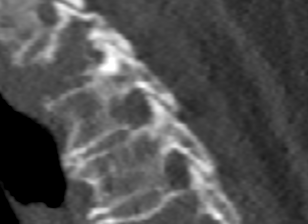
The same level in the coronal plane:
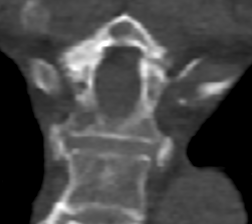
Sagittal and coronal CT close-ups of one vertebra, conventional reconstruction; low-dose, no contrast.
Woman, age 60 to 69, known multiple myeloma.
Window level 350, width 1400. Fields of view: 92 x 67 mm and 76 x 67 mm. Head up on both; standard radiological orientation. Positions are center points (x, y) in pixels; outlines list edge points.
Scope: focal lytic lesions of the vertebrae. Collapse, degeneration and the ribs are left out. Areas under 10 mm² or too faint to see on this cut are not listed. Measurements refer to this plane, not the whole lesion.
Thoracic spine.
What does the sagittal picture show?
1.7 x 1.1 cm focal osteolytic lesion, outline (74, 22) (85, 25) (79, 43) (87, 62) (85, 68) (76, 74) (59, 75) (47, 66) (57, 57) (60, 38); mean about 80 HU. 1.5 x 0.9 cm focal osteolytic lesion, outline (80, 92) (95, 97) (98, 108) (92, 122) (97, 124) (98, 128) (92, 136) (78, 142) (83, 119) (74, 109) (67, 106) (67, 101); mean about 90 HU. Focal osteolytic lesion, 0.6 x 0.4 cm, at center (118, 113). Focal osteolytic lesion, 0.8 x 0.6 cm, outline (142, 140) (156, 142) (157, 149) (141, 161) (135, 153) (135, 145). Partly visible focal osteolytic lesion, outline (176, 201) (189, 205) (185, 215) (186, 223) (135, 223) (151, 219); mean about 60 HU.
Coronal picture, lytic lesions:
0.6 x 0.4 cm focal osteolytic lesion, at center (85, 119). 1.0 x 0.6 cm focal osteolytic lesion, outline (134, 165) (140, 167) (133, 181) (136, 185) (136, 194) (125, 195) (120, 190) (120, 178) (127, 176) (129, 168).
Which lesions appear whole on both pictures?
The lesion at center (118, 113) (sagittal) is the one at center (85, 119) (coronal): 6 mm front to back, 6 mm side to side, 5 mm tall.